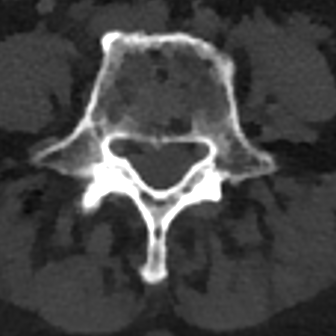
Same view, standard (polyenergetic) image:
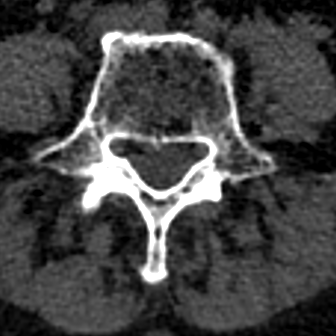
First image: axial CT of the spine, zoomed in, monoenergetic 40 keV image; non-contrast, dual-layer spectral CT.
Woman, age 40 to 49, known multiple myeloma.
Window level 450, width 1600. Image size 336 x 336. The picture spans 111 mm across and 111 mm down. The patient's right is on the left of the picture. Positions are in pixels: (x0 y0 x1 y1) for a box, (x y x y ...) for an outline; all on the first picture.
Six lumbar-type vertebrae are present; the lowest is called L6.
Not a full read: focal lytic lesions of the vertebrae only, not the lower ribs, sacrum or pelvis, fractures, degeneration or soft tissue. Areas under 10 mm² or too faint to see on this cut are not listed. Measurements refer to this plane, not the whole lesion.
Lumbar spine.
Recorded lesions:
Focal osteolytic lesion, 5 x 3 mm, at (150 51 163 61). 5 x 4 mm focal osteolytic lesion, at (156 68 167 82). 10 x 5 mm focal osteolytic lesion, outline (169 119 190 119 191 127 181 135 176 133 166 135 165 129).
Total: three focal osteolytic lesions. The largest measures 10 x 5 mm.